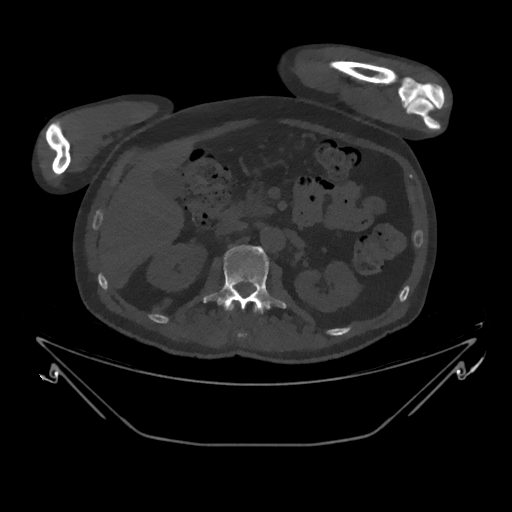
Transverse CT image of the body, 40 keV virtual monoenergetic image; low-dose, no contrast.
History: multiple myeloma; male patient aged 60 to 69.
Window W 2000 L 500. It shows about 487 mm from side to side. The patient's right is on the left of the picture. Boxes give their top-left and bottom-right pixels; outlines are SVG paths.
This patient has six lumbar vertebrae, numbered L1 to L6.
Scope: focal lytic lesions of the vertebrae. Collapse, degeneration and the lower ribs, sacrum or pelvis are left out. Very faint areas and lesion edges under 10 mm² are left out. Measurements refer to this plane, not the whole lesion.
Lumbar spine.
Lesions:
No focal lytic lesion is marked on this image.